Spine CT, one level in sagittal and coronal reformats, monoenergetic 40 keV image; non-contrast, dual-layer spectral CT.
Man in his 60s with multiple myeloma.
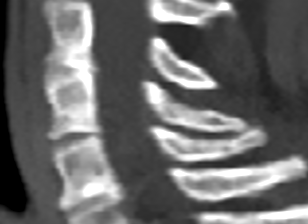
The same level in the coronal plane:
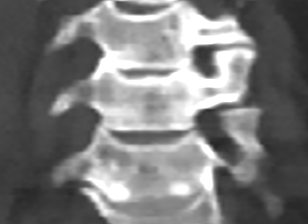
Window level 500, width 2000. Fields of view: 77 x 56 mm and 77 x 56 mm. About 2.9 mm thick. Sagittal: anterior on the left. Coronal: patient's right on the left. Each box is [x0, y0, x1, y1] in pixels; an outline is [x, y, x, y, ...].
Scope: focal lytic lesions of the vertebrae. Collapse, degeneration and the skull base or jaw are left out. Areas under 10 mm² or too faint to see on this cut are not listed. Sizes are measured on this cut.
Cervical spine.
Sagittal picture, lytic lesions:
[{"label": "focal lytic lesion", "size": "partly shown", "location": "[95, 212, 110, 223]"}]
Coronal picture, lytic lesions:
No focal lytic lesion is marked on this image.